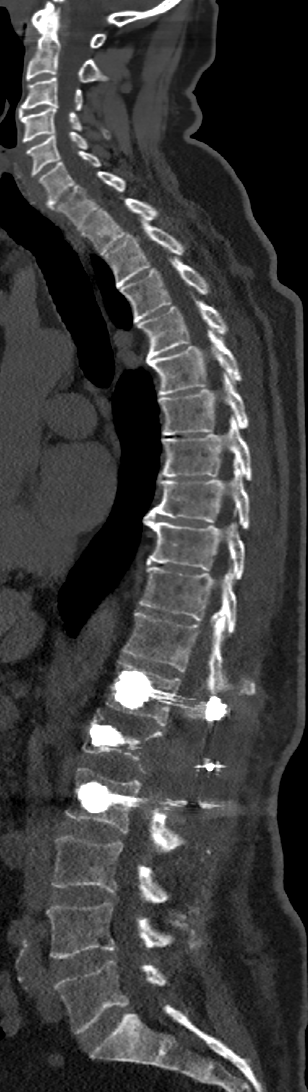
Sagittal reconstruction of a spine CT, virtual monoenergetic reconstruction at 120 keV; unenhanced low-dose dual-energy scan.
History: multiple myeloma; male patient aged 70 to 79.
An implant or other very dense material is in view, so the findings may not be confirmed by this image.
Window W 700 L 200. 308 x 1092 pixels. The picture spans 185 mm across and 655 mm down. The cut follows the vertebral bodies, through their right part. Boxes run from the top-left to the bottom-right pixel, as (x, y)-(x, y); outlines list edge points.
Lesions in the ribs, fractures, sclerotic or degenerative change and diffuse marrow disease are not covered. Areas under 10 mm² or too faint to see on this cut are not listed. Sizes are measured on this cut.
Vertebrae in view: C1 to L5.
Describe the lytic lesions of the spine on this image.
4 x 3 mm focal lytic lesion, at (104, 236)-(109, 242). Focal lytic lesion, 5 x 3 mm, at (182, 374)-(187, 380). 6 x 5 mm focal lytic lesion, at (172, 505)-(179, 512). Focal lytic lesion, 5 x 4 mm, at (199, 578)-(205, 584).
Total: four focal lytic lesions.